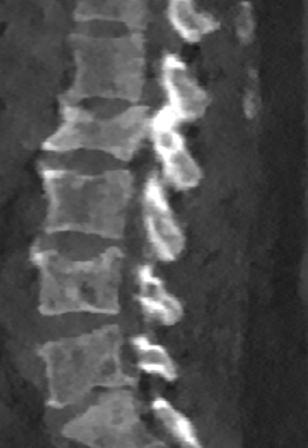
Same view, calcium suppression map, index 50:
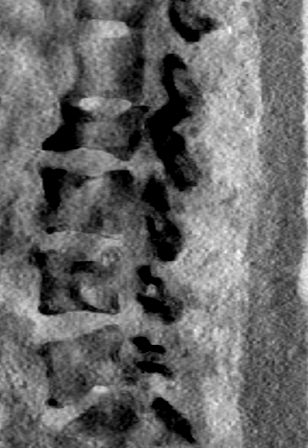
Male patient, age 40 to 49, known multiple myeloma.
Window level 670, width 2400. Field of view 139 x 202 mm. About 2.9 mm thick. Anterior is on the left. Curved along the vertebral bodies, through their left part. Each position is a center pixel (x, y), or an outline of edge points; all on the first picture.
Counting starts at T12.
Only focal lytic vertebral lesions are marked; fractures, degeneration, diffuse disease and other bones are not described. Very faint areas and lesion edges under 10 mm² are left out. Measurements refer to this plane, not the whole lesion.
Top picture: sagittal CT reformat of the spine, virtual monoenergetic reconstruction at 40 keV; unenhanced low-dose dual-energy scan.
Vertebrae in view: T12 to L5.
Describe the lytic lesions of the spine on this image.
- Focal lytic lesion, 22 x 19 mm, outline (88, 181) (102, 181) (96, 184) (96, 188) (100, 190) (104, 197) (97, 200) (88, 199) (85, 207) (88, 210) (88, 218) (86, 221) (78, 223) (72, 214) (66, 210) (65, 206) (67, 204) (58, 192) (62, 189) (63, 183) (69, 183) (68, 185) (72, 190) (79, 191).
- Focal lytic lesion, 10 x 6 mm, at center (88, 291).
- Focal lytic lesion, 8 x 3 mm, at center (119, 264).
- Focal lytic lesion, 7 x 5 mm, seen as 2 separate areas, of which the first was measured, center (78, 357) and center (58, 360).
- Focal lytic lesion, 7 x 5 mm, at center (108, 368).